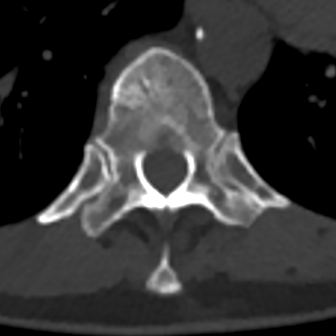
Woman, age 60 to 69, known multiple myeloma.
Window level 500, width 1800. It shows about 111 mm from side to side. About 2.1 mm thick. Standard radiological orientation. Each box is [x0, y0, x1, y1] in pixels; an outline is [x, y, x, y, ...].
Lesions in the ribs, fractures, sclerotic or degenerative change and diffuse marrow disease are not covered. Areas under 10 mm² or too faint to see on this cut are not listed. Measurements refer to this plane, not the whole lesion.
Spine CT, axial close-up, monoenergetic 40 keV image; non-contrast, dual-layer spectral CT.
Thoracic spine.
Vertebra: [81, 47, 260, 236].
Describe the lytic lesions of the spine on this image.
6 x 3 mm osteolytic lesion, at [196, 164, 207, 179].
In all, one osteolytic lesion on this image.